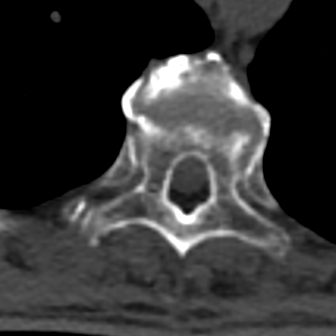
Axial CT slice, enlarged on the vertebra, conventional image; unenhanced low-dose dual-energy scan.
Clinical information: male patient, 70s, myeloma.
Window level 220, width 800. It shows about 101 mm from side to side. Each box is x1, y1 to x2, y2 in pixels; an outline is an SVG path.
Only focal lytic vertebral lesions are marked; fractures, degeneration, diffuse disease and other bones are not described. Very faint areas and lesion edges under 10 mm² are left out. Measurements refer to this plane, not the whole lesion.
Thoracic spine.
The vertebra's cross-section is at x1=81 y1=89 x2=285 y2=254.
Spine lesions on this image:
No lytic lesion was outlined on this cut.